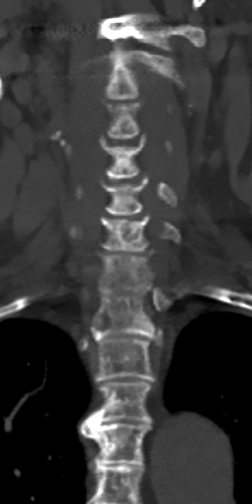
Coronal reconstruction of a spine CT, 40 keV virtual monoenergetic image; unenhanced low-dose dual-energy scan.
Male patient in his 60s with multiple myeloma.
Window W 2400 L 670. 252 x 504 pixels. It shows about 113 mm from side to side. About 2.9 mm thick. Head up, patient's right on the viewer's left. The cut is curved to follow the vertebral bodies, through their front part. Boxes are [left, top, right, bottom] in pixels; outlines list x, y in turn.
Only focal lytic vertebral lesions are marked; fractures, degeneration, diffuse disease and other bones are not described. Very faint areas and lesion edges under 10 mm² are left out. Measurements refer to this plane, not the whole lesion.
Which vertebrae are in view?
The image shows C1 to T5.
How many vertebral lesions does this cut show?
Six osteolytic lesions.
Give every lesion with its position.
- 6 by 4 mm osteolytic lesion, at [121, 123, 131, 132].
- 8 by 5 mm osteolytic lesion, at [98, 314, 111, 329].
- 8 by 5 mm osteolytic lesion, at [112, 355, 122, 372].
- 6 by 4 mm osteolytic lesion, at [136, 359, 144, 372].
- 7 by 5 mm osteolytic lesion, at [116, 387, 129, 399].
- 15 by 8 mm osteolytic lesion, outline [133, 429, 139, 431, 135, 436, 135, 441, 133, 443, 133, 458, 121, 458, 118, 450, 121, 450, 127, 444, 127, 437, 132, 434].